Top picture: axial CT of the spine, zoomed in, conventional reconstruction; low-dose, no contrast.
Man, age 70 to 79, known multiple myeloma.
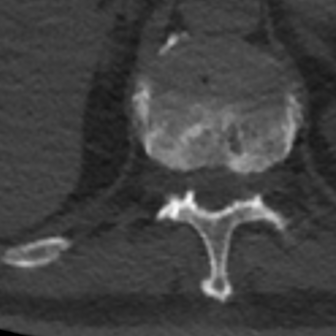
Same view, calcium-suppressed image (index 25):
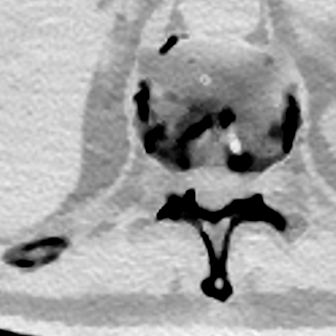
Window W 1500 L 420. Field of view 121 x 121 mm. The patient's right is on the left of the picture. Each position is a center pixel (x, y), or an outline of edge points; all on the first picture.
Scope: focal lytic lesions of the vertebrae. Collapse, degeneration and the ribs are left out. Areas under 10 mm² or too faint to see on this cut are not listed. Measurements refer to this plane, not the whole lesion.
Region: thoracic spine.
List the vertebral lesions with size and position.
No focal lytic lesion is marked on this image.